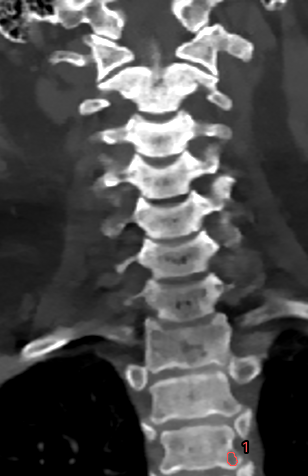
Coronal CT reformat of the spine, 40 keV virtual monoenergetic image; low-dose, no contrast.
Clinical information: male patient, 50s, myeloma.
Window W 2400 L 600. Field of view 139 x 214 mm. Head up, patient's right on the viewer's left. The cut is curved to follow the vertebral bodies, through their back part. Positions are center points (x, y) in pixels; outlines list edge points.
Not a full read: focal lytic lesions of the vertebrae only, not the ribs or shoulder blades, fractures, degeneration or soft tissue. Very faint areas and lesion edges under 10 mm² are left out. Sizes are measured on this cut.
Vertebrae in view: C1 to T3.
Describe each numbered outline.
1. Lytic lesion, 6 x 4 mm, at center (232, 458).